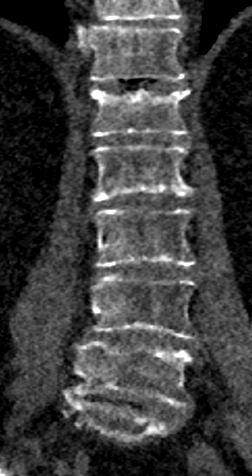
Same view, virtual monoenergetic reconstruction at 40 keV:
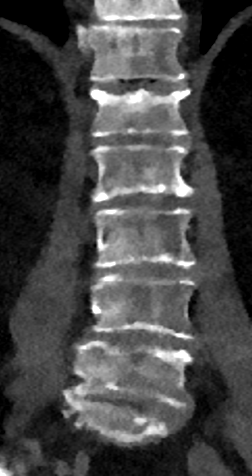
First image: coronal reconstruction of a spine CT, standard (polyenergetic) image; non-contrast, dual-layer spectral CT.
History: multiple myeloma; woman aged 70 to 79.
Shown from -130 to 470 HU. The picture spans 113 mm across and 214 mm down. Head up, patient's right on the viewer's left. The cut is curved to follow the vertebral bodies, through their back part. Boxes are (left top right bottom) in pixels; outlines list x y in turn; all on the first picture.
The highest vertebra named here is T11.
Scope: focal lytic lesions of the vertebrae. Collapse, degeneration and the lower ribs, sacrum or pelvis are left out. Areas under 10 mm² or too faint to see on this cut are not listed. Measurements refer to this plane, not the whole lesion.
The image shows T11 to L5.
Levels:
T11: (95 0 182 20); T12: (88 26 185 80); L1: (90 90 189 135); L2: (92 145 191 201); L3: (95 210 193 265); L4: (90 276 193 337); L5: (74 343 189 405)
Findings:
Focal lytic lesion, 6 mm, at (131 353 141 363).